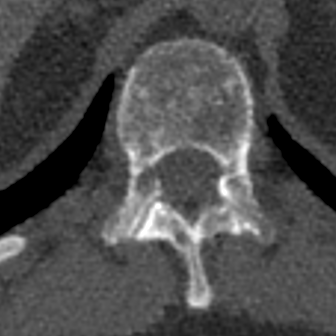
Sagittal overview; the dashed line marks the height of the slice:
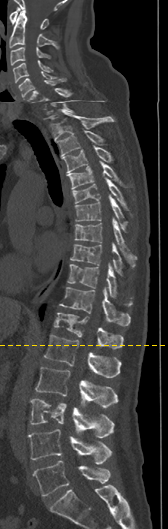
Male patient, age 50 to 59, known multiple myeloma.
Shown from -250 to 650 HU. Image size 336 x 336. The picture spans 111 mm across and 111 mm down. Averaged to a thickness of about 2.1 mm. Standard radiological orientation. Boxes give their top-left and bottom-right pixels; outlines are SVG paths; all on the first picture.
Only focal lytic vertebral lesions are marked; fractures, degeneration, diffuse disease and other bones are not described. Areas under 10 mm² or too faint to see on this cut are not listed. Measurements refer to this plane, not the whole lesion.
First image: axial CT of the spine, zoomed in, virtual monoenergetic reconstruction at 80 keV; low-dose, no contrast.
Levels in the slice: T12 and L1.
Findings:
8 x 4 mm lytic lesion, at x1=137 y1=168 x2=151 y2=188. 10 x 5 mm lytic lesion, outline M233 104L237 106V117L231 127V132L222 133L220 124L223 120V112Z.
Summary: two lytic lesions. Largest: 10 x 5 mm.